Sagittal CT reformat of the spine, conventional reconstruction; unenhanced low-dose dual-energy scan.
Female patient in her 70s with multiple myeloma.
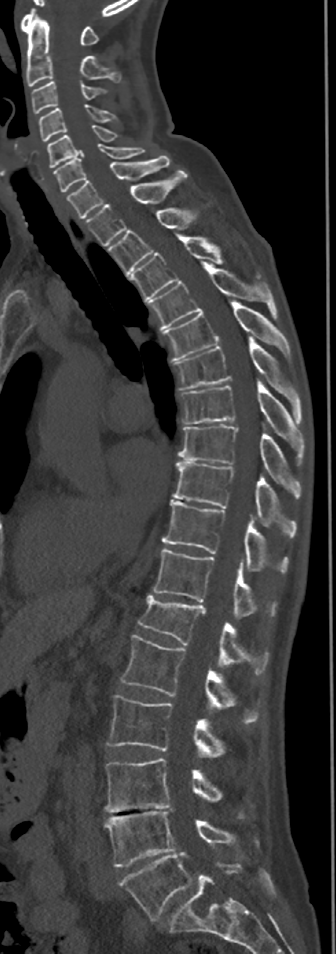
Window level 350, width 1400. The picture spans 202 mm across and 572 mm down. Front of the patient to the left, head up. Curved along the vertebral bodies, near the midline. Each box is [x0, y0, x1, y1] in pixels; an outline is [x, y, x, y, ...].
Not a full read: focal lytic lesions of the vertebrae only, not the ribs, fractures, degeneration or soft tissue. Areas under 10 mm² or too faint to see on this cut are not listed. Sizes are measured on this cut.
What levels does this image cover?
Vertebrae in view: C1 to L5.
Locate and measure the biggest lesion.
Focal lytic lesion, 22 by 9 mm, at [147, 765, 161, 801].
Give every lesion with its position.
Focal lytic lesion, 6 by 3 mm, at [32, 60, 40, 65].
Focal lytic lesion, 5 by 4 mm, at [55, 152, 61, 158].
Focal lytic lesion, 5 by 3 mm, at [114, 220, 121, 226].
Focal lytic lesion, 14 by 5 mm, seen as 2 separate areas, of which the first was measured, [117, 247, 131, 268] and [123, 244, 131, 251].
Focal lytic lesion, 11 by 4 mm, at [129, 235, 142, 248].
Focal lytic lesion, 11 by 4 mm, at [139, 273, 149, 287].
Focal lytic lesion, 15 by 5 mm, at [190, 243, 211, 255].
Focal lytic lesion, 13 by 4 mm, at [160, 302, 171, 322].
Focal lytic lesion, 10 by 4 mm, at [201, 323, 207, 339].
Focal lytic lesion, 9 by 3 mm, at [198, 364, 203, 378].
Focal lytic lesion, 15 by 6 mm, at [210, 353, 223, 376].
Focal lytic lesion, 15 by 12 mm, at [186, 396, 207, 417].
Focal lytic lesion, 11 by 5 mm, at [195, 436, 203, 453].
Focal lytic lesion, 9 by 3 mm, seen as 2 separate areas, of which the first was measured, [117, 700, 122, 714] and [134, 709, 138, 724].
Focal lytic lesion, 22 by 9 mm, at [147, 765, 161, 801].
Focal lytic lesion, 7 by 4 mm, at [149, 822, 156, 832].
Focal lytic lesion, 11 by 7 mm, at [163, 859, 177, 875].